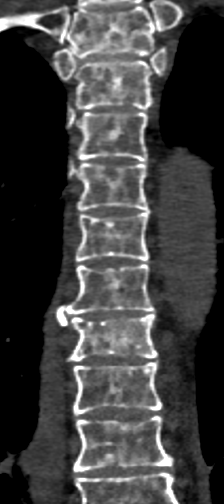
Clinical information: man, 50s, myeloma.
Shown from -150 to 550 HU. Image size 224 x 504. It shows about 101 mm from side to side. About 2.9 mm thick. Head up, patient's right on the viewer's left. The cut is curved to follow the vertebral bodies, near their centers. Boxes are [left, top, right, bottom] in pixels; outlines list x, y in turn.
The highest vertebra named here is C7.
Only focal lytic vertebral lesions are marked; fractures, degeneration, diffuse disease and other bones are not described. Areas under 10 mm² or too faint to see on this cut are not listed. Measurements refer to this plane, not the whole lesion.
Coronal reconstruction of a spine CT, standard (polyenergetic) image; low-dose technique without contrast.
Vertebrae in view: C7 to T10.
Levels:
C7: [78, 0, 140, 6]; T1: [68, 7, 153, 57]; T2: [76, 61, 151, 108]; T3: [78, 113, 147, 160]; T4: [78, 163, 147, 210]; T5: [76, 213, 147, 260]; T6: [65, 264, 152, 313]; T7: [70, 315, 155, 360]; T8: [74, 362, 162, 413]; T9: [74, 417, 172, 470]; T10: [76, 473, 178, 503]
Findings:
[{"label": "focal osteolytic lesion", "size": "7 by 5 mm", "location": "[75, 19, 86, 32]"},
{"label": "focal osteolytic lesion", "size": "12 by 8 mm", "location": "in 3 parts (size of the first), [127, 14, 149, 30], [133, 36, 149, 48] and [97, 25, 104, 35]", "density": "attenuation near 100 HU"},
{"label": "focal osteolytic lesion", "size": "5 by 3 mm", "location": "[110, 33, 121, 40]"},
{"label": "focal osteolytic lesion", "size": "17 by 10 mm", "location": "in 3 parts (size of the first), [123, 72, 145, 105], outline [85, 67, 90, 68, 92, 72, 91, 76, 96, 79, 93, 82, 94, 83, 105, 77, 104, 74, 106, 70, 109, 71, 111, 78, 105, 84, 108, 93, 94, 90, 93, 82, 88, 84, 87, 88, 84, 89, 87, 85, 76, 69] and [82, 91, 90, 101]", "density": "attenuation near 110 HU"},
{"label": "focal osteolytic lesion", "size": "28 by 17 mm", "location": "outline [136, 116, 140, 121, 137, 136, 138, 153, 119, 149, 100, 149, 95, 152, 87, 152, 92, 133, 89, 129, 91, 122, 112, 121, 113, 129, 107, 131, 106, 140, 113, 142, 124, 133, 122, 128, 127, 119]", "density": "attenuation near 90 HU"},
{"label": "focal osteolytic lesion", "size": "15 by 10 mm", "location": "in 2 parts (size of the first), [116, 171, 138, 198] and [87, 179, 107, 203]", "density": "attenuation near 60 HU"},
{"label": "focal osteolytic lesion", "size": "18 by 11 mm", "location": "in 3 parts (size of the first), [114, 219, 141, 253], [87, 236, 119, 251] and [84, 219, 105, 233]", "density": "attenuation near 100 HU"},
{"label": "focal osteolytic lesion", "size": "19 by 14 mm", "location": "[76, 272, 111, 308]", "density": "attenuation near 70 HU"},
{"label": "focal osteolytic lesion", "size": "15 by 12 mm", "location": "[117, 272, 143, 300]", "density": "attenuation near 80 HU"},
{"label": "focal osteolytic lesion", "size": "10 by 4 mm", "location": "[80, 322, 102, 330]"},
{"label": "focal osteolytic lesion", "size": "4 by 4 mm", "location": "[84, 345, 92, 353]"},
{"label": "focal osteolytic lesion", "size": "20 by 15 mm", "location": "in 2 parts (size of the first), [79, 370, 113, 407] and outline [138, 370, 141, 371, 141, 376, 148, 378, 148, 380, 140, 393, 131, 394, 129, 396, 140, 399, 123, 401, 124, 388, 140, 387, 139, 384, 125, 383, 128, 381, 125, 377, 133, 376, 135, 374, 134, 372]", "density": "attenuation near 60 HU"},
{"label": "focal osteolytic lesion", "size": "36 by 19 mm", "location": "outline [149, 422, 155, 426, 153, 440, 158, 452, 155, 461, 150, 460, 147, 452, 138, 452, 136, 449, 130, 452, 130, 458, 126, 458, 127, 443, 124, 440, 119, 443, 113, 453, 106, 453, 94, 463, 83, 461, 87, 450, 112, 444, 107, 440, 96, 441, 87, 437, 83, 429, 85, 426, 98, 424, 104, 434, 125, 434, 144, 430]", "density": "attenuation near 70 HU"},
{"label": "focal osteolytic lesion", "size": "partly shown", "location": "in 2 parts, [83, 482, 133, 503] and outline [159, 478, 164, 481, 164, 487, 161, 489, 160, 493, 166, 503, 137, 503, 150, 502, 152, 500, 150, 497, 145, 497, 142, 494, 142, 491, 145, 489, 158, 490, 161, 485]", "density": "attenuation near 70 HU"}]